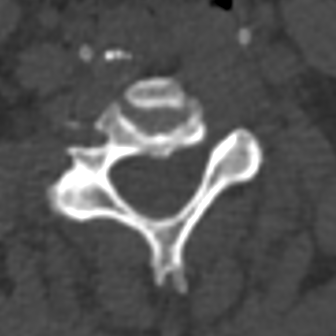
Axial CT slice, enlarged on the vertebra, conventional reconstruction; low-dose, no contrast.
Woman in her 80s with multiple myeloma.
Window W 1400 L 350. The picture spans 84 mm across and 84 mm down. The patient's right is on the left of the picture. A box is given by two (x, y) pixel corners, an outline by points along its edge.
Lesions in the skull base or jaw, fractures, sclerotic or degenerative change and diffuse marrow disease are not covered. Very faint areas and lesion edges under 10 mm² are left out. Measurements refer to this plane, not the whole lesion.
Cervical spine.
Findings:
No lytic lesion was outlined on this cut.